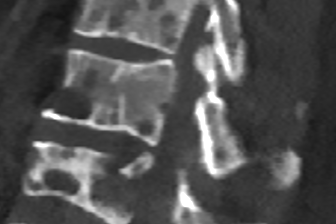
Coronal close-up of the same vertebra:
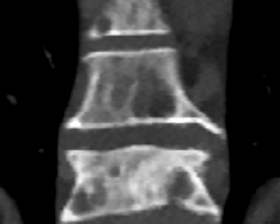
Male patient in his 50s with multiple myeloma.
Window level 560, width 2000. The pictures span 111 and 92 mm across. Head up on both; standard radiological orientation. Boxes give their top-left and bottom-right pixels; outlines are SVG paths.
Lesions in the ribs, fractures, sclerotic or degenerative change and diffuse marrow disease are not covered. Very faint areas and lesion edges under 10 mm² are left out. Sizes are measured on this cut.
Two enlarged CT reformats of a vertebra, sagittal then coronal, 40 keV virtual monoenergetic image; unenhanced low-dose dual-energy scan.
The pictures show the thoracic spine.
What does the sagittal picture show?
Focal osteolytic lesion, partly visible, seen as 3 separate areas, outline M125 0H136L138 8L125 10L121 24L117 29H111L107 25L110 13L114 12Z, x1=160 y1=14 x2=174 y2=29 and x1=148 y1=0 x2=165 y2=9.
Focal osteolytic lesion, 19 by 12 mm, outline M89 69L97 72V81L88 92L91 112L85 118H74L58 113L54 105L57 98L65 89L82 86Z.
Focal osteolytic lesion, 7 by 5 mm, at x1=134 y1=119 x2=153 y2=135.
Focal osteolytic lesion, 12 by 7 mm, at x1=45 y1=170 x2=76 y2=193.
Focal osteolytic lesion, 19 by 15 mm, at x1=92 y1=160 x2=138 y2=209.
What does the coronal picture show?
Focal osteolytic lesion, 6 by 4 mm, at x1=98 y1=16 x2=110 y2=33.
Focal osteolytic lesion, 11 by 5 mm, at x1=111 y1=76 x2=131 y2=107.
Focal osteolytic lesion, 18 by 13 mm, at x1=132 y1=66 x2=172 y2=116.
Focal osteolytic lesion, 13 by 8 mm, at x1=73 y1=182 x2=104 y2=213.
Focal osteolytic lesion, 9 by 7 mm, at x1=169 y1=172 x2=189 y2=198.
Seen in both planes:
Sagittal x1=54 y1=69 x2=97 y2=118 matches coronal x1=132 y1=66 x2=172 y2=116; AP 14 mm, transverse 13 mm, craniocaudal 17 mm.
The lesion at x1=92 y1=160 x2=138 y2=209 (sagittal) is the one at x1=169 y1=172 x2=189 y2=198 (coronal): 15 mm front to back, 7 mm side to side, 16 mm tall.